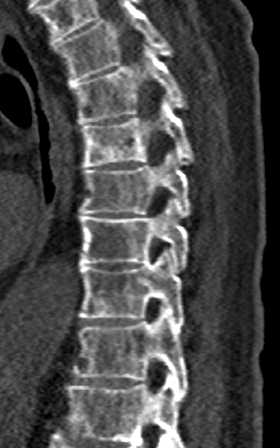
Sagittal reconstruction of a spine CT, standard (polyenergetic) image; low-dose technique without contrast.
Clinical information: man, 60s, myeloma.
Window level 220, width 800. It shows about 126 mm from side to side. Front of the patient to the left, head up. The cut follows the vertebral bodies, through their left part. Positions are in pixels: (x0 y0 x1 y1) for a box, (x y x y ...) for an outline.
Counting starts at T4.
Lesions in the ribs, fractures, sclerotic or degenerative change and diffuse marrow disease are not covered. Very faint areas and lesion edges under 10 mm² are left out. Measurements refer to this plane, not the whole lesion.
Levels shown: T4 to L1.
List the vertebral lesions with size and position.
[{"label": "osteolytic lesion", "size": "12 mm", "location": "(49 2 72 26)"},
{"label": "osteolytic lesion", "size": "4 mm", "location": "(88 55 93 64)"},
{"label": "osteolytic lesion", "size": "6 mm", "location": "(83 105 91 117)"},
{"label": "osteolytic lesion", "size": "16 mm", "location": "(88 179 117 206)"},
{"label": "osteolytic lesion", "size": "19 mm", "location": "(88 223 123 257)"},
{"label": "osteolytic lesion", "size": "9 mm", "location": "(116 274 126 292)"}]